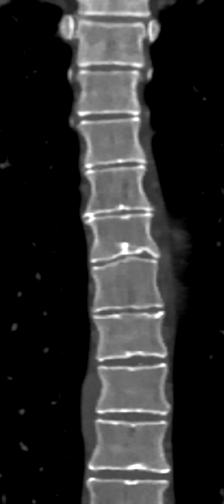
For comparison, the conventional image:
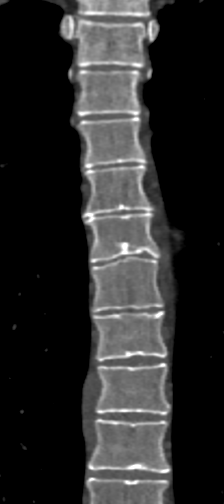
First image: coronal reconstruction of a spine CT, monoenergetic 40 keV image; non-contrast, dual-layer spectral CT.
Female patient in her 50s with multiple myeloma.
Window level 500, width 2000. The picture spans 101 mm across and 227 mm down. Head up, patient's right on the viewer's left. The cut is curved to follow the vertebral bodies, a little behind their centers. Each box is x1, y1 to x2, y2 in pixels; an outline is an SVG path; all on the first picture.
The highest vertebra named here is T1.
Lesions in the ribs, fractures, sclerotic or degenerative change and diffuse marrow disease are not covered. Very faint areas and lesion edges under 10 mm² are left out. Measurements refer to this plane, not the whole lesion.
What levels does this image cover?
Levels shown: T1 to T11.
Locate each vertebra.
T1: x1=78 y1=0 x2=149 y2=16
T2: x1=78 y1=20 x2=144 y2=66
T3: x1=76 y1=70 x2=140 y2=115
T4: x1=79 y1=117 x2=144 y2=166
T5: x1=87 y1=166 x2=151 y2=215
T6: x1=87 y1=214 x2=157 y2=261
T7: x1=91 y1=257 x2=162 y2=310
T8: x1=95 y1=312 x2=166 y2=360
T9: x1=95 y1=364 x2=170 y2=414
T10: x1=89 y1=419 x2=170 y2=471
T11: x1=87 y1=478 x2=168 y2=503
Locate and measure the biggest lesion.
No lytic lesion is recorded on this cut.